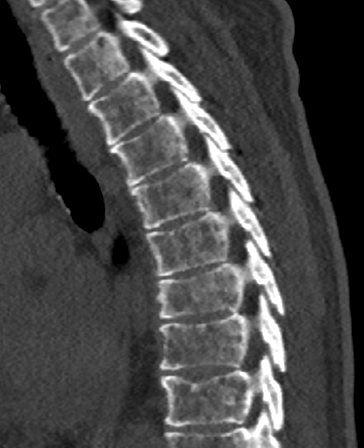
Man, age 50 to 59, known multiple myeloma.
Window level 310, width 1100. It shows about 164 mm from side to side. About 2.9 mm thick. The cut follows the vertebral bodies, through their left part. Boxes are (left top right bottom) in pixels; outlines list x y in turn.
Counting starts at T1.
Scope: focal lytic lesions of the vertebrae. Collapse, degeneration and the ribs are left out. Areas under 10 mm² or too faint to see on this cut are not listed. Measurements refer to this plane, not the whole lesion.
Spine CT, sagittal reformat, standard (polyenergetic) image; low-dose technique without contrast.
Vertebrae in view: T1 to T10.
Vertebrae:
T1: (41 0 141 49); T2: (64 20 167 99); T3: (89 49 201 144); T4: (111 90 228 185); T5: (132 136 251 228); T6: (147 191 270 274); T7: (157 241 283 317); T8: (160 295 285 370); T9: (162 355 283 429); T10: (166 412 281 447)
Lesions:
Partly shown focal osteolytic lesion, at (64 0 78 20). 4 x 3 mm focal osteolytic lesion, at (85 21 93 28). 12 x 8 mm focal osteolytic lesion, in 3 parts (size of the first), (71 57 95 75), (83 80 91 90) and (100 77 108 84). Focal osteolytic lesion, 17 x 14 mm, outline (116 94 120 97 132 97 134 99 133 103 135 107 144 113 143 116 135 116 132 122 124 128 120 128 120 121 115 122 109 119 115 117 119 112 119 107 112 98). 16 x 13 mm focal osteolytic lesion, outline (141 138 149 138 152 147 154 149 160 149 165 156 164 160 154 160 147 165 145 172 143 172 141 165 136 164 146 152 144 145 140 141). 20 x 15 mm focal osteolytic lesion, outline (177 181 190 190 190 195 183 196 181 194 173 193 164 196 163 197 168 202 175 201 177 204 177 212 168 210 164 217 160 217 155 213 155 208 149 201 149 192 147 189 149 187 160 187 164 182). 14 x 6 mm focal osteolytic lesion, in 3 parts (size of the first), (200 224 216 251), (173 233 188 242) and (182 248 192 254). Focal osteolytic lesion, 11 x 8 mm, at (170 288 191 310). Focal osteolytic lesion, 9 x 4 mm, at (217 291 234 304). 20 x 12 mm focal osteolytic lesion, outline (195 335 207 336 205 340 205 345 208 348 207 350 205 352 200 351 192 353 194 356 203 357 195 358 191 363 170 361 168 357 168 345 179 345 184 343 189 348 196 349 200 347 202 343 198 340 194 340 196 338). Focal osteolytic lesion, 20 x 10 mm, in 3 parts (size of the first), outline (181 384 187 385 190 393 197 393 202 388 215 388 215 395 211 398 218 403 217 409 210 403 210 399 205 396 188 397 185 399 179 394), (174 400 202 419) and (219 379 245 400). Partly shown focal osteolytic lesion, at (202 437 232 447).
Summary: twelve focal osteolytic lesions.